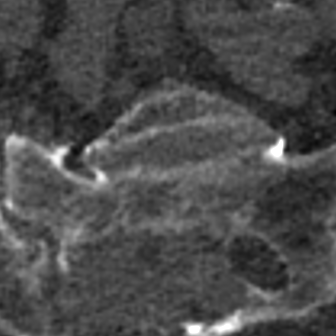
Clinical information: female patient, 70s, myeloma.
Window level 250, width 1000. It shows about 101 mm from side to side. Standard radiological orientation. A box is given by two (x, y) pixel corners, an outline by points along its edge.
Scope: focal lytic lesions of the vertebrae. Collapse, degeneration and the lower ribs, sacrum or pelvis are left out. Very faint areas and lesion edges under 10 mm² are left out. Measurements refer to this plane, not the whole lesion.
Transverse CT image centered on the spine, standard (polyenergetic) image; low-dose, no contrast.
The slice lies in the lumbar spine.
The vertebra's cross-section is at (99, 87)-(253, 148).
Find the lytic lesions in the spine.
No focal lytic lesion is marked on this image.